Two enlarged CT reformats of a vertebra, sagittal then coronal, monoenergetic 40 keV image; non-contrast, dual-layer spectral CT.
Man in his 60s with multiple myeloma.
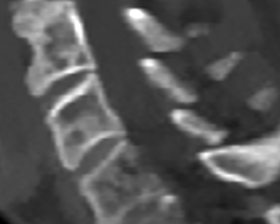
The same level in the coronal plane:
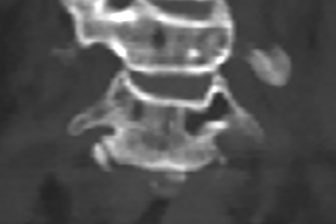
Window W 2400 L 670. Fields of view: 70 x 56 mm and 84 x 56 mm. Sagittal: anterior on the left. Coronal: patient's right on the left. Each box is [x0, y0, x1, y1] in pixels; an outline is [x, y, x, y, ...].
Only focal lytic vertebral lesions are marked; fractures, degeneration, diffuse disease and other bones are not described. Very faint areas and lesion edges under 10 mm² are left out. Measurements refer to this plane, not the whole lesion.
The pictures show the cervical spine.
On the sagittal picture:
0.7 x 0.4 cm osteolytic lesion, at [62, 100, 86, 122]. 0.5 x 0.3 cm osteolytic lesion, at [118, 160, 137, 174].
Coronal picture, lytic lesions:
0.5 x 0.3 cm osteolytic lesion, at [152, 29, 164, 47]. Osteolytic lesion, 0.5 x 0.3 cm, at [131, 101, 145, 119]. 1.3 x 0.6 cm osteolytic lesion, outline [217, 94, 222, 95, 230, 110, 221, 118, 207, 120, 196, 134, 190, 134, 185, 128, 185, 114, 207, 109].
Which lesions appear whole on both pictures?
Sagittal [62, 100, 86, 122] matches coronal [131, 101, 145, 119]; AP 6 mm, transverse 4 mm, craniocaudal 6 mm.